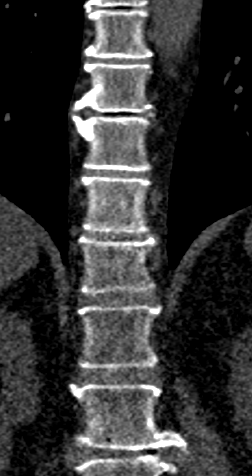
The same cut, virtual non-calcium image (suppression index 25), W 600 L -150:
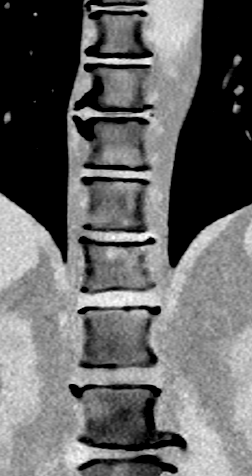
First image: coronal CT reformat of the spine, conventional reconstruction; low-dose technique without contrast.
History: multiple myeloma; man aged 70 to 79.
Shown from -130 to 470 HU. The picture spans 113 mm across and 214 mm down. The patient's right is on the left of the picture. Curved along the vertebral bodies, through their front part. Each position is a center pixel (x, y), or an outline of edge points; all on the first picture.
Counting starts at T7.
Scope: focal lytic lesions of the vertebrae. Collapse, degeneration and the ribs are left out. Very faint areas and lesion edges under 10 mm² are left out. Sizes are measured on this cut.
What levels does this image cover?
Vertebrae in view: T7 to L3.
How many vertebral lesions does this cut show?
Two focal osteolytic lesions.
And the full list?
- 4 mm focal osteolytic lesion, at center (129, 202).
- 6 mm focal osteolytic lesion, at center (112, 252).